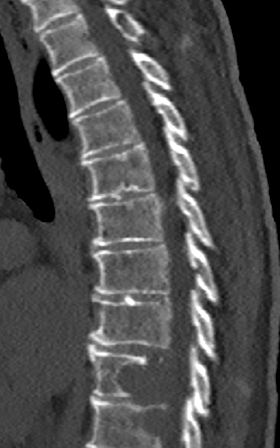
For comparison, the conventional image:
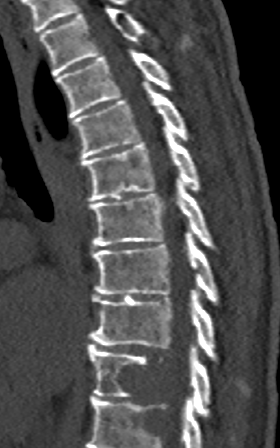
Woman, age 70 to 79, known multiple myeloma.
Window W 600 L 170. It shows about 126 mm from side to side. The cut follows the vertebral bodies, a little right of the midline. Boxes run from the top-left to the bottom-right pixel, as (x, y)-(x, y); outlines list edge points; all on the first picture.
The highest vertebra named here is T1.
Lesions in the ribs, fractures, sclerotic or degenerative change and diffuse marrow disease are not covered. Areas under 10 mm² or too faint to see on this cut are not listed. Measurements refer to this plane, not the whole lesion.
Top picture: sagittal CT reformat of the spine, monoenergetic 120 keV image; non-contrast, dual-layer spectral CT.
Vertebrae in view: T1 to T10.
Findings:
9 by 4 mm osteolytic lesion, at (118, 13)-(128, 30).
5 by 4 mm osteolytic lesion, at (129, 158)-(139, 166).
33 by 14 mm osteolytic lesion, in 2 parts (size of the first), outline (150, 356) (158, 356) (159, 361) (162, 361) (164, 357) (184, 357) (186, 372) (182, 376) (169, 380) (149, 381) (139, 393) (124, 390) (117, 381) (122, 367) (137, 364) (143, 369) (148, 364) and (101, 376)-(113, 395).
15 by 12 mm osteolytic lesion, at (131, 409)-(163, 435).